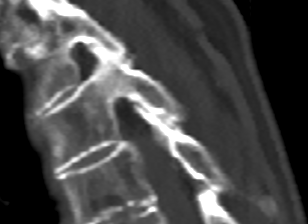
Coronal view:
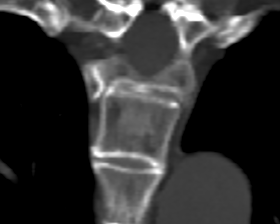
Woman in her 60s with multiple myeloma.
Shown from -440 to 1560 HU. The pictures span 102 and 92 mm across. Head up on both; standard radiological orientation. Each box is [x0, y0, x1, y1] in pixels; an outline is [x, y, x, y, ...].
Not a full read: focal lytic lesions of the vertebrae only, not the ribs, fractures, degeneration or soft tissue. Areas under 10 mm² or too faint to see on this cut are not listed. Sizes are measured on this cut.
Spine CT, one level in sagittal and coronal reformats, monoenergetic 40 keV image; low-dose, no contrast.
The pictures show the thoracic spine.
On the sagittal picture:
- 15 x 10 mm osteolytic lesion, outline [73, 106, 79, 108, 89, 126, 100, 134, 99, 141, 95, 141, 89, 135, 85, 145, 79, 150, 75, 150, 69, 144, 70, 138, 63, 133, 71, 128, 63, 112].
- 12 x 5 mm osteolytic lesion, in 2 parts (size of the first), outline [110, 193, 120, 195, 124, 202, 102, 207, 96, 214, 93, 214, 90, 200] and outline [114, 163, 129, 166, 138, 189, 129, 191].
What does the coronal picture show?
- 16 x 7 mm osteolytic lesion, outline [113, 101, 121, 109, 117, 120, 117, 137, 125, 140, 125, 145, 118, 143, 106, 147, 103, 143, 107, 131, 106, 113].
- 7 x 4 mm osteolytic lesion, at [139, 134, 155, 153].
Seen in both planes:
The lesion at [63, 106, 100, 150] (sagittal) is the one at [103, 101, 125, 147] (coronal): 12 mm front to back, 7 mm side to side, 15 mm tall.